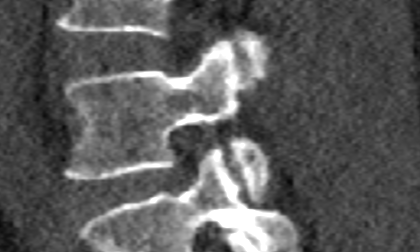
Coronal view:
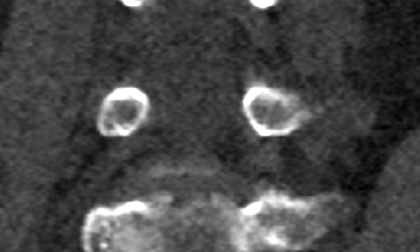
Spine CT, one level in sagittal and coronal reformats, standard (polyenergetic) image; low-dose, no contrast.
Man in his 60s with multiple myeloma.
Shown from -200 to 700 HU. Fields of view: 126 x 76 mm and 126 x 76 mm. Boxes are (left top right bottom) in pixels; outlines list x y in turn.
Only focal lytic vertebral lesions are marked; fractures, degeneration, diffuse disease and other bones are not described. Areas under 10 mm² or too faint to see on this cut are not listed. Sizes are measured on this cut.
The pictures show the lumbar spine.
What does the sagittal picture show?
Focal osteolytic lesion, 11 x 6 mm, at (167 92 202 110).
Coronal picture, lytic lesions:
- Focal osteolytic lesion, 6 x 5 mm, at (117 103 135 121).
- Focal osteolytic lesion, partly visible, at (166 228 232 251).
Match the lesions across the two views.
The lesion at (167 92 202 110) (sagittal) is the one at (117 103 135 121) (coronal): 11 mm front to back, 6 mm side to side, 6 mm tall.